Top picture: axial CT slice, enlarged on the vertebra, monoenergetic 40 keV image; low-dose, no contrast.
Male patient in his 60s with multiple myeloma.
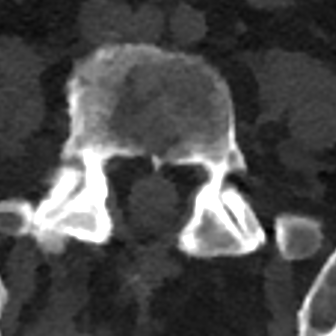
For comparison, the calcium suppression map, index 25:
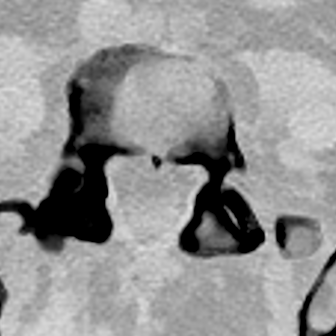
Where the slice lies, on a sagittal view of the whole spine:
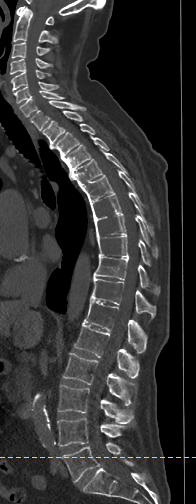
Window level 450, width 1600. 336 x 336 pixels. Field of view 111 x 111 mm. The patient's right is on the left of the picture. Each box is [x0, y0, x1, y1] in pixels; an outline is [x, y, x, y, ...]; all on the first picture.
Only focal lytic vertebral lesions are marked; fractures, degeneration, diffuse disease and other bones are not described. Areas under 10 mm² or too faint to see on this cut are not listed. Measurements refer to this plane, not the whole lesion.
This is L5.
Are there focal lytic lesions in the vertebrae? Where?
No focal lytic lesion is marked on this image.